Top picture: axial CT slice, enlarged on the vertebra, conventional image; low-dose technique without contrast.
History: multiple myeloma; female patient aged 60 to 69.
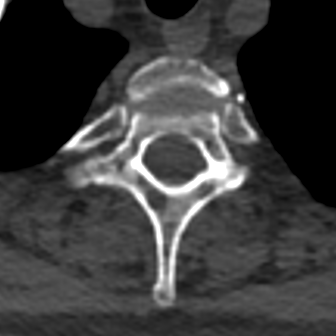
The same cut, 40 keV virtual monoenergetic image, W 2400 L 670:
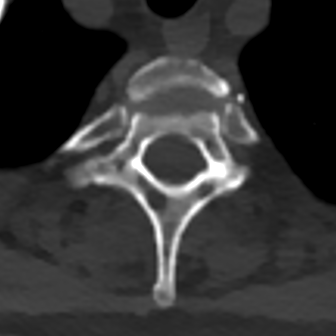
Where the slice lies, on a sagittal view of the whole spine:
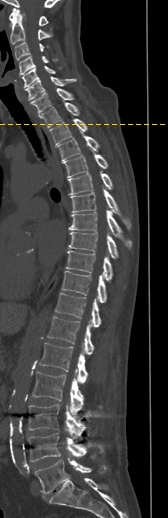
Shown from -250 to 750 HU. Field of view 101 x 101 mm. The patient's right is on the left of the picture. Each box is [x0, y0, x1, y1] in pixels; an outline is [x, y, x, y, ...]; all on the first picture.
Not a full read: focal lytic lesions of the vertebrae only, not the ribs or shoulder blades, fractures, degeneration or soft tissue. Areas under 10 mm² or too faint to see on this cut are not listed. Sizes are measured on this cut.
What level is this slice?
Levels in the slice: T1 and T2.
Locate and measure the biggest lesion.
- 6 by 5 mm lytic lesion, at [149, 191, 165, 208].